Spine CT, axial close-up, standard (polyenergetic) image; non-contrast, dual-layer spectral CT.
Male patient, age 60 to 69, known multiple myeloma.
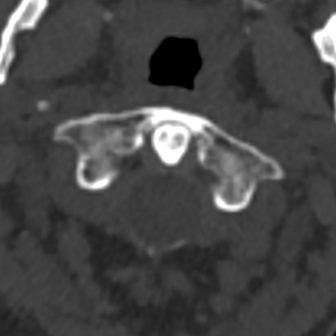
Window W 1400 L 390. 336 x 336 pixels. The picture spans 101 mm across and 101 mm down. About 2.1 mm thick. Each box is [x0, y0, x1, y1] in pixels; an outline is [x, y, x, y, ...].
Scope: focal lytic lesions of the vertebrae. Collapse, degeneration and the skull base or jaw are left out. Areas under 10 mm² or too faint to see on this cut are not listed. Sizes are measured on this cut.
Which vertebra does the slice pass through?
Levels in the slice: C1 and C2.
The vertebra's cross-section is at [54, 107, 281, 211].
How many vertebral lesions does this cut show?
No lytic lesion was outlined on this cut.